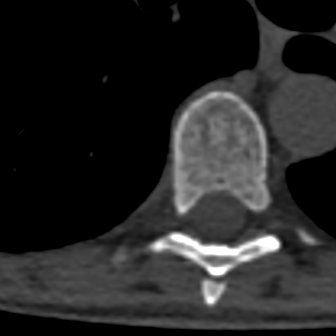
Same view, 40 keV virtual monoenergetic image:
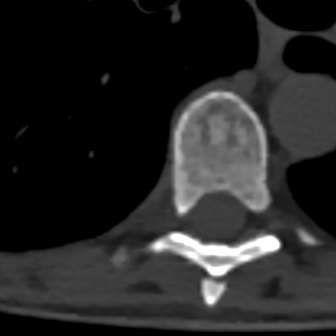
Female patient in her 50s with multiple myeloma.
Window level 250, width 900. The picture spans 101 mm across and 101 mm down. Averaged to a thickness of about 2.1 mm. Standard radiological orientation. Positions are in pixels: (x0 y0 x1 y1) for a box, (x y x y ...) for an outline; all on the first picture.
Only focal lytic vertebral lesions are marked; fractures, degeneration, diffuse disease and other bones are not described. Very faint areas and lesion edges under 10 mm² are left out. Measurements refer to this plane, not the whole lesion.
Top picture: axial CT slice, enlarged on the vertebra, conventional image; unenhanced low-dose dual-energy scan.
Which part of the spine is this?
The slice lies in the thoracic spine.
The slice cuts parts of T6 and T7.
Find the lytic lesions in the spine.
- 0.8 x 0.2 cm lytic lesion, in 2 parts (size of the first), (198 118 206 142) and (208 102 223 114).